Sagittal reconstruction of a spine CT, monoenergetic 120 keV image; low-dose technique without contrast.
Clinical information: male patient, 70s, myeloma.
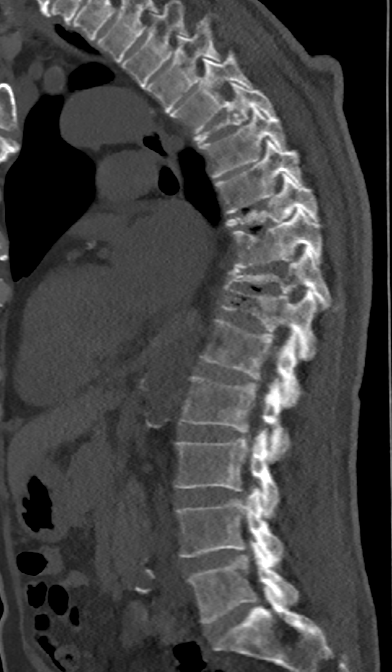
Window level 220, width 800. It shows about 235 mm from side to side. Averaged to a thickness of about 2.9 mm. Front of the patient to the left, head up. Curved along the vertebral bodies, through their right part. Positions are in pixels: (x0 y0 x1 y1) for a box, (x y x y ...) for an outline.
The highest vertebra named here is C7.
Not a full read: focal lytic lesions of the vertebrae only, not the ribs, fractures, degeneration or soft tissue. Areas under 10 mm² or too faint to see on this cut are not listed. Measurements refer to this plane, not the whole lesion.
Levels shown: C7 to L5.
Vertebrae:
C7: (50 0 81 21); T1: (73 0 114 39); T2: (98 0 157 62); T3: (121 0 187 87); T4: (147 17 219 111); T5: (170 53 250 133); T6: (196 83 275 142); T7: (200 109 284 177); T8: (216 141 301 212); T9: (227 174 317 225); T10: (233 208 320 268); T11: (225 247 330 308); T12: (222 290 317 360); L1: (200 320 299 406); L2: (181 376 289 460); L3: (175 430 278 516); L4: (176 488 283 566); L5: (188 543 297 623)
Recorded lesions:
10 x 5 mm focal osteolytic lesion, in 2 parts (size of the first), (185 108 197 121) and (196 95 203 100). Focal osteolytic lesion, 8 x 5 mm, at (229 193 236 205). 9 x 5 mm focal osteolytic lesion, at (248 170 262 177). 5 x 4 mm focal osteolytic lesion, at (216 337 222 345).
Summary: four focal osteolytic lesions.